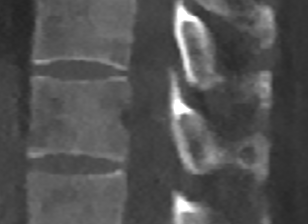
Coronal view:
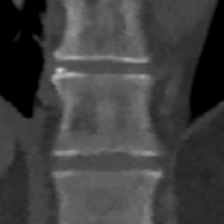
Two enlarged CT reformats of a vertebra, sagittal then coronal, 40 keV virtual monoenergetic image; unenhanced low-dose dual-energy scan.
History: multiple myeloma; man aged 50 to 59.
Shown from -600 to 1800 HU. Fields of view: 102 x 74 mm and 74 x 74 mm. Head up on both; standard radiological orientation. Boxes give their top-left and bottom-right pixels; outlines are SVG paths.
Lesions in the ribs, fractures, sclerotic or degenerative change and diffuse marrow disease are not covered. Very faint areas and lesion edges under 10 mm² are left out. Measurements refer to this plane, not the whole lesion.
Region: thoracic spine.
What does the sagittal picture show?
- 8 x 7 mm lytic lesion, outline M49 16L62 18L60 24L62 36L49 37L44 31L45 28L41 24Z.
- 12 x 10 mm lytic lesion, outline M47 98H60L62 101L63 111L60 117L67 121L62 129L43 130L39 127L41 124L36 117V110L42 109L45 112L50 110Z.
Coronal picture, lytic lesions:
- Partly shown lytic lesion, at x1=85 y1=0 x2=99 y2=10.
- 14 x 9 mm lytic lesion, in 2 parts (size of the first), outline M83 94L91 97L96 107V115L93 119L96 127L94 133L86 130H70V118L74 114L73 107L82 103Z and outline M114 96H124L130 102L131 112L126 116V125L123 127L116 126L115 113L120 109V104Z.